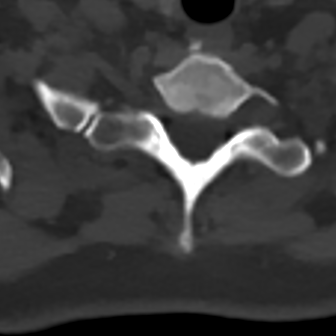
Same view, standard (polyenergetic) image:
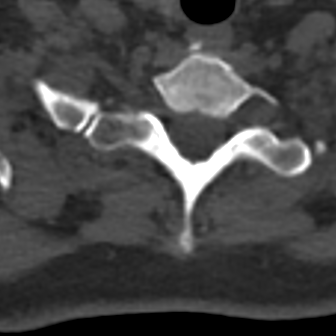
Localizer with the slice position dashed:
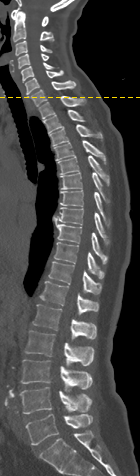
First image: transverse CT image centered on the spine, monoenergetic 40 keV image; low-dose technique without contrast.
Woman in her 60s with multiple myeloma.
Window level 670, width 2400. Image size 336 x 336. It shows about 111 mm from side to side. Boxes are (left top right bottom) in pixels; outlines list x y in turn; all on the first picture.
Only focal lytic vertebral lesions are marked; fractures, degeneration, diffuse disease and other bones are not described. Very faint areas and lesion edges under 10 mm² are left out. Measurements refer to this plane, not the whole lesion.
The slice cuts parts of C7 and T1.
Findings:
No lytic lesion was outlined on this cut.